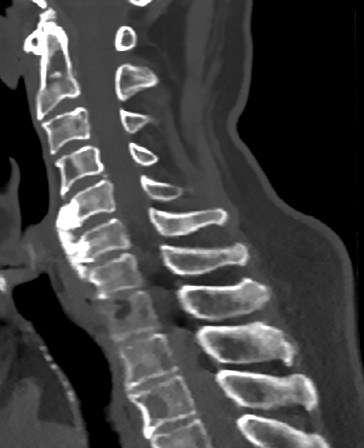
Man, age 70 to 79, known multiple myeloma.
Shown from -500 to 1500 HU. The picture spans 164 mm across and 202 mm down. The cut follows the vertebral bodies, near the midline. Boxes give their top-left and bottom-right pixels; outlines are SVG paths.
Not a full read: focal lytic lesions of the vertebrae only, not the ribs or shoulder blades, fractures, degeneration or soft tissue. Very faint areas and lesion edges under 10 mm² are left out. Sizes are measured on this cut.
Sagittal reconstruction of a spine CT, 40 keV virtual monoenergetic image; non-contrast, dual-layer spectral CT.
Vertebrae in view: C1 to T4.
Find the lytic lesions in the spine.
Focal lytic lesion, 18 x 8 mm, outline M58 50L62 52V56L65 60V72L62 73L60 70H55L51 73L50 76L54 78L55 81L47 86L46 74L50 69V60Z. Focal lytic lesion, 9 x 5 mm, at x1=66 y1=159 x2=77 y2=178. 11 x 7 mm focal lytic lesion, at x1=120 y1=264 x2=135 y2=285. Focal lytic lesion, 10 x 7 mm, at x1=115 y1=300 x2=130 y2=319. 8 x 5 mm focal lytic lesion, at x1=159 y1=354 x2=171 y2=369. Focal lytic lesion, 12 x 9 mm, at x1=146 y1=395 x2=167 y2=417. Focal lytic lesion, 5 x 4 mm, at x1=174 y1=381 x2=182 y2=390. Focal lytic lesion, partly visible, at x1=190 y1=427 x2=203 y2=447.
Total: eight focal lytic lesions.